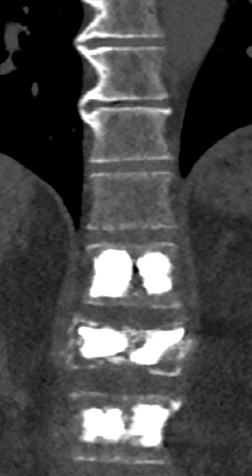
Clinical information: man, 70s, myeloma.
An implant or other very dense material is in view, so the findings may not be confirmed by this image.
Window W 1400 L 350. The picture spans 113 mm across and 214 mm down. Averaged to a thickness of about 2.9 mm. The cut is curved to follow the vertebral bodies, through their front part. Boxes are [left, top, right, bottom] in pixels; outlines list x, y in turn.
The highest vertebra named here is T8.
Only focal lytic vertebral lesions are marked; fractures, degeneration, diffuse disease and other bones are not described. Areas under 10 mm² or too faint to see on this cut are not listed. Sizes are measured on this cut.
Spine CT, coronal reformat, conventional reconstruction; unenhanced low-dose dual-energy scan.
Levels shown: T8 to L2.
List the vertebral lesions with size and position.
0.7 x 0.6 cm focal lytic lesion, at [133, 83, 147, 95].
Total: one focal lytic lesion.